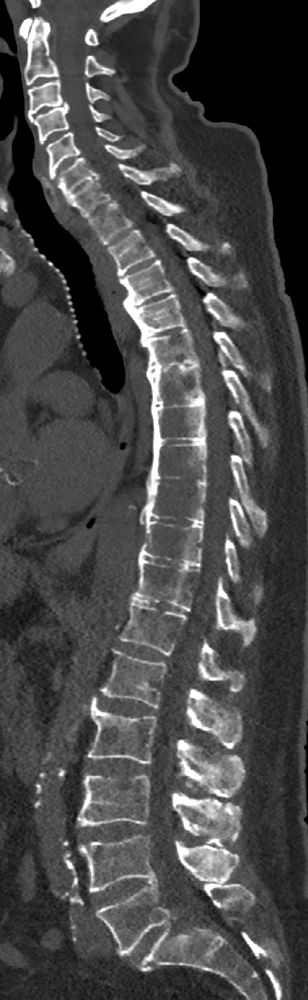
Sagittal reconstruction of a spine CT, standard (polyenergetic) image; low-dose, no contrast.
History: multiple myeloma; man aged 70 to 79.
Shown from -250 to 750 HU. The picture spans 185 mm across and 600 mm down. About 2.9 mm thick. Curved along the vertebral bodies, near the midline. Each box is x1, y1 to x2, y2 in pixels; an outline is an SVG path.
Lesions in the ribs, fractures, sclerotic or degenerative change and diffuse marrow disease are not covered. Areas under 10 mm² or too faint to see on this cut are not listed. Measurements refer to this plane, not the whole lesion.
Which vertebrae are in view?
Vertebrae in view: C1 to L5.
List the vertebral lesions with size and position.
- Lytic lesion, 5 by 3 mm, at x1=28 y1=70 x2=32 y2=78.
- Lytic lesion, 7 by 4 mm, at x1=41 y1=56 x2=48 y2=67.
- Lytic lesion, 5 by 3 mm, at x1=62 y1=138 x2=67 y2=145.
- Lytic lesion, 6 by 4 mm, at x1=137 y1=242 x2=145 y2=248.
- Lytic lesion, 12 by 6 mm, at x1=150 y1=269 x2=165 y2=286.
- Lytic lesion, 10 by 7 mm, seen as 2 separate areas, of which the first was measured, x1=169 y1=333 x2=183 y2=345 and x1=174 y1=353 x2=184 y2=361.
- Lytic lesion, 22 by 13 mm, outline M186 376H191L194 385L188 391L183 392V398L164 399V397L161 395L163 392V387L169 381H175V387L180 389L182 383L179 380V378Z.
- Lytic lesion, 22 by 17 mm, outline M167 408H183L185 411L183 421L188 428V434L186 436L163 437L161 433V426L163 424V412Z.
- Lytic lesion, 28 by 19 mm, outline M162 447L183 448L180 451L184 455L186 463L191 468V471L196 474V477L183 478L170 475L161 478L160 451Z.
- Lytic lesion, 28 by 20 mm, outline M162 484L196 487V494L191 498L189 516L177 518L158 514V510L155 507L156 499L160 490L158 487Z.
- Lytic lesion, 24 by 19 mm, outline M155 525L178 528L184 532L186 538L183 541L181 553L178 557L160 556L152 549L153 536L151 532Z.
- Lytic lesion, 20 by 13 mm, outline M148 567L175 568L176 571L172 575L171 579L163 586L160 588H154L150 583V580L145 577V570Z.
- Lytic lesion, 12 by 9 mm, at x1=184 y1=573 x2=199 y2=591.
- Lytic lesion, 12 by 10 mm, at x1=101 y1=727 x2=118 y2=744.
- Lytic lesion, 6 by 3 mm, at x1=115 y1=749 x2=124 y2=754.
- Lytic lesion, 18 by 14 mm, outline M142 905H148L151 909L147 915V924L141 928L130 929L125 922V914L129 909Z.